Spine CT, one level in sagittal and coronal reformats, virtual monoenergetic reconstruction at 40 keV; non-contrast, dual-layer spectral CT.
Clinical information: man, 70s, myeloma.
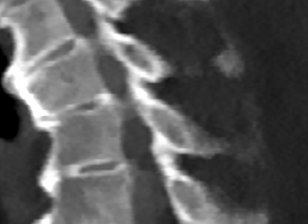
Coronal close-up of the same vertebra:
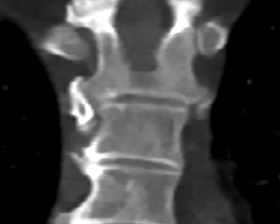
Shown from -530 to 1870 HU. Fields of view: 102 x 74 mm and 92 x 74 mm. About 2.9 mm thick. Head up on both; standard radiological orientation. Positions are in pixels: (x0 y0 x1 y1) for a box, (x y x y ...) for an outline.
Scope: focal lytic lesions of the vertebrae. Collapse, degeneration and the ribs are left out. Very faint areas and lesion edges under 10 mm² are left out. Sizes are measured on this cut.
Region: thoracic spine.
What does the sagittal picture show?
8 x 6 mm focal osteolytic lesion, outline (67 177 81 181 78 185 83 194 61 195 61 184).
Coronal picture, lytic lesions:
No lytic lesion is recorded on this cut.